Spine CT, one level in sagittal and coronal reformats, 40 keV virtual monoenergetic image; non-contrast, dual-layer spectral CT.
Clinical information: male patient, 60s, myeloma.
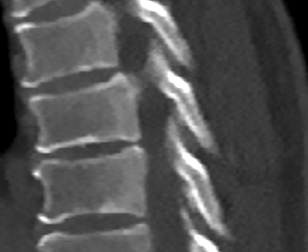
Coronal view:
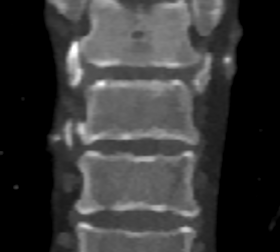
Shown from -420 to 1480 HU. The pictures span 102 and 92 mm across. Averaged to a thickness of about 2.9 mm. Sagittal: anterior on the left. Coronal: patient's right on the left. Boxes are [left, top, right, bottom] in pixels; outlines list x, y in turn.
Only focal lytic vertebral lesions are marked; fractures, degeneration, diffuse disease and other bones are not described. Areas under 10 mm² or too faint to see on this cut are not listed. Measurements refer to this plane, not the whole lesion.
Region: thoracic spine.
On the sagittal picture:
No lytic lesion was outlined on this cut.
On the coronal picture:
[{"label": "osteolytic lesion", "size": "5 mm", "location": "[173, 167, 180, 182]"}]